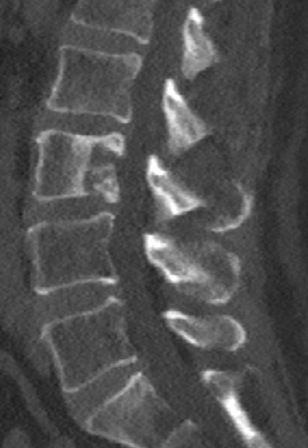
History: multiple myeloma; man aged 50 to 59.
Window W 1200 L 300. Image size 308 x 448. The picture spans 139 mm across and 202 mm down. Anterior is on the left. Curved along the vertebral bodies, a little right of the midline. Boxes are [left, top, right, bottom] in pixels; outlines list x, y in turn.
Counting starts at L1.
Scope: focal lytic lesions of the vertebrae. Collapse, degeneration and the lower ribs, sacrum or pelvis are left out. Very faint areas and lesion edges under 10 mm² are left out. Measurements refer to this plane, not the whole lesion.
Spine CT, sagittal reformat, virtual monoenergetic reconstruction at 80 keV; low-dose technique without contrast.
The image shows L1 to L5.
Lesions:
| Finding | Size | Location |
|---|---|---|
| osteolytic lesion | 6 x 4 mm | [78, 55, 90, 63] |
| osteolytic lesion | 13 x 9 mm | in 2 parts (size of the first), outline [96, 145, 102, 147, 106, 151, 113, 152, 118, 160, 116, 162, 107, 162, 100, 165, 92, 164, 91, 153] and [84, 171, 100, 190] |
| osteolytic lesion | 12 x 7 mm | [91, 252, 109, 275] |